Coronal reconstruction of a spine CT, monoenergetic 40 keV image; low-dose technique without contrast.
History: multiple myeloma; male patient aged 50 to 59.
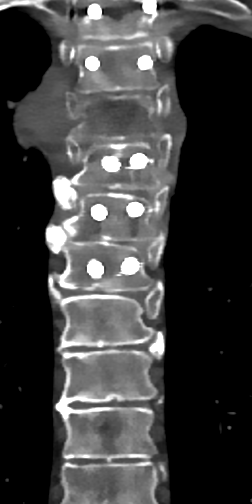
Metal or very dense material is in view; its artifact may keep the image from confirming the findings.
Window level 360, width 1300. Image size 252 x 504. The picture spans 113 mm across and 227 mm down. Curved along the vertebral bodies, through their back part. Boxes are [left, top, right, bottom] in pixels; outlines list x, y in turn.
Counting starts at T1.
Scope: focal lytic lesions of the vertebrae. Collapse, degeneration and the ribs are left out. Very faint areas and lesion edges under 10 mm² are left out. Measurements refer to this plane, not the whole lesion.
Vertebrae in view: T1 to T10.
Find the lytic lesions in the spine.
No lytic lesion was outlined on this cut.